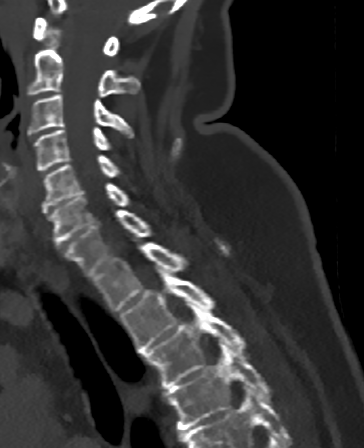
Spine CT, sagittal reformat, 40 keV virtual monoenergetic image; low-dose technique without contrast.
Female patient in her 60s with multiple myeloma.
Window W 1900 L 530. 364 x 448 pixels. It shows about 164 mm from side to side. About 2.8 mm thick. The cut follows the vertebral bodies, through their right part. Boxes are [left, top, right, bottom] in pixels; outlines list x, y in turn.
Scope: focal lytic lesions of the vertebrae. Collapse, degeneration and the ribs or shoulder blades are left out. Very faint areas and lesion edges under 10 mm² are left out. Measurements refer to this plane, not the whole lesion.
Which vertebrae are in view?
The image shows C1 to T5.
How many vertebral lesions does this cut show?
Three focal osteolytic lesions.
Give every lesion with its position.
- Focal osteolytic lesion, 11 by 7 mm, at [166, 354, 186, 374].
- Focal osteolytic lesion, 5 by 3 mm, at [204, 428, 213, 435].
- Focal osteolytic lesion, 9 by 4 mm, at [228, 430, 247, 439].